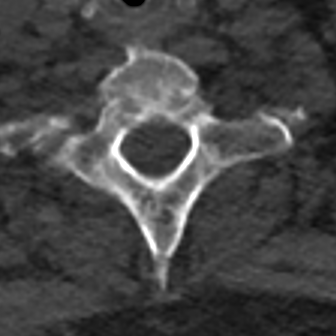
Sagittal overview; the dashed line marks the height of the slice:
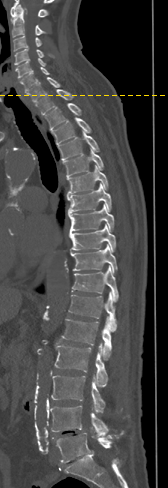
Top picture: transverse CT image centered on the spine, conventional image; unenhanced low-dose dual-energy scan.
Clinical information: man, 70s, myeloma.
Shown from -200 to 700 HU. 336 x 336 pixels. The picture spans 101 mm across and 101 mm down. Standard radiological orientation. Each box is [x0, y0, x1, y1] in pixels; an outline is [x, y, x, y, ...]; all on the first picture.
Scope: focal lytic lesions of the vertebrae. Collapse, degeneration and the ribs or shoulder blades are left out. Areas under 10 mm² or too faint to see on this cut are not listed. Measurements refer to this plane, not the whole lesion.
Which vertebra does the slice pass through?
Levels in the slice: C7 and T1.
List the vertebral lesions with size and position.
- Focal lytic lesion, 8 x 6 mm, outline [213, 131, 228, 131, 233, 135, 233, 142, 227, 151, 223, 151, 209, 140].